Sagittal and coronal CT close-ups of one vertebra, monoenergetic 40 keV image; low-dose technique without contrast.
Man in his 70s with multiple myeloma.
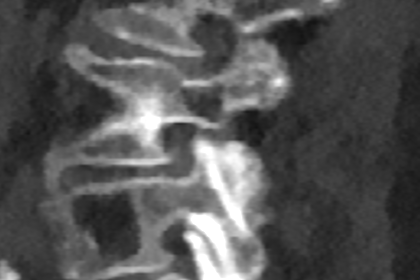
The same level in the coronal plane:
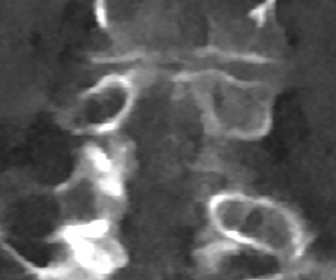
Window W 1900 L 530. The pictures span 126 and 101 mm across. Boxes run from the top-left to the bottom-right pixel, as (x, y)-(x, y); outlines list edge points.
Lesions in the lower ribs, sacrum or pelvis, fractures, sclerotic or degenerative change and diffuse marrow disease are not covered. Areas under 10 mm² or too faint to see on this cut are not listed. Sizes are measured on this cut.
Region: lumbar spine.
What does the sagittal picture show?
0.5 x 0.2 cm osteolytic lesion, at (93, 67)-(109, 75). Osteolytic lesion, 1.0 x 0.6 cm, at (190, 95)-(221, 116). Osteolytic lesion, 2.4 x 1.8 cm, outline (120, 192) (127, 194) (136, 215) (134, 223) (139, 247) (136, 253) (122, 260) (104, 260) (94, 236) (76, 223) (73, 202) (83, 195) (115, 195).
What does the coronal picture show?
Partly visible osteolytic lesion, seen as 2 separate areas, (108, 0)-(138, 18) and (211, 0)-(261, 16). 1.2 x 0.6 cm osteolytic lesion, at (87, 96)-(122, 122). Osteolytic lesion, 1.6 x 1.2 cm, at (12, 196)-(60, 237).
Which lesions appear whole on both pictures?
Sagittal (190, 95)-(221, 116) matches coronal (87, 96)-(122, 122); AP 9 mm, transverse 11 mm, craniocaudal 8 mm.